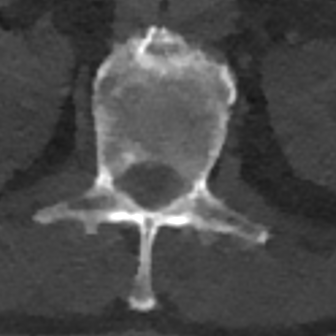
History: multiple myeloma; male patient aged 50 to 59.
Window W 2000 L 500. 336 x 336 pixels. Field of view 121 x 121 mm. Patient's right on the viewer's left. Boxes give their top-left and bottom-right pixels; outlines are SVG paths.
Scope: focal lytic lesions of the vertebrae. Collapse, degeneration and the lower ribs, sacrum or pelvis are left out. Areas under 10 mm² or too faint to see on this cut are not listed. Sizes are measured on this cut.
Axial CT of the spine, zoomed in, 40 keV virtual monoenergetic image; unenhanced low-dose dual-energy scan.
Lumbar spine.
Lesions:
No focal lytic lesion is marked on this image.